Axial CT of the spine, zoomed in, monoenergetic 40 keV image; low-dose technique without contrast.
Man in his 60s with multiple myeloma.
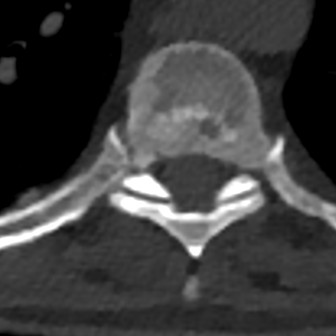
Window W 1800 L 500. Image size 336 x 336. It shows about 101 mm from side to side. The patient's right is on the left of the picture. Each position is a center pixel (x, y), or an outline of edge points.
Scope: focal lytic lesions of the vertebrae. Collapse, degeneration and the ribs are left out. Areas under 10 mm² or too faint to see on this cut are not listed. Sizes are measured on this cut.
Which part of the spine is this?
The slice lies in the thoracic spine.
The slice cuts parts of T8 and T9.
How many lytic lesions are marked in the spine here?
One focal lytic lesion.
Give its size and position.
0.6 x 0.5 cm focal lytic lesion, in 2 parts (size of the first), center (208, 128) and center (234, 118).